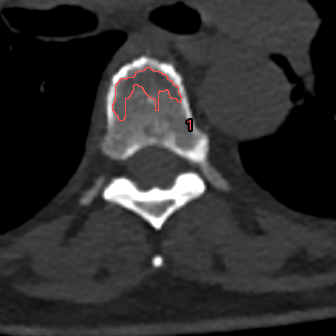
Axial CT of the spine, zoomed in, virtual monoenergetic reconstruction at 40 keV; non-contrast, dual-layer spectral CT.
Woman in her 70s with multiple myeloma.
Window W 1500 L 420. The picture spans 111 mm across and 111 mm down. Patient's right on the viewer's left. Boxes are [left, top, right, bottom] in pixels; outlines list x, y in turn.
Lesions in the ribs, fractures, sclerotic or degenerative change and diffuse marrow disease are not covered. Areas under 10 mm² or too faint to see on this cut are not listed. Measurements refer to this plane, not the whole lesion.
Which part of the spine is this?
Thoracic spine.
The vertebra's cross-section is at [102, 58, 205, 226].
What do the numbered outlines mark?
1. 2.3 x 1.4 cm lytic lesion, outline [147, 68, 164, 75, 177, 88, 179, 101, 176, 97, 170, 96, 167, 88, 159, 89, 156, 109, 155, 98, 150, 96, 141, 85, 134, 83, 129, 95, 124, 98, 124, 116, 120, 119, 113, 109, 116, 101, 116, 85, 122, 79, 133, 78, 136, 73].